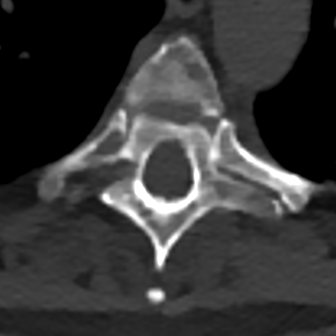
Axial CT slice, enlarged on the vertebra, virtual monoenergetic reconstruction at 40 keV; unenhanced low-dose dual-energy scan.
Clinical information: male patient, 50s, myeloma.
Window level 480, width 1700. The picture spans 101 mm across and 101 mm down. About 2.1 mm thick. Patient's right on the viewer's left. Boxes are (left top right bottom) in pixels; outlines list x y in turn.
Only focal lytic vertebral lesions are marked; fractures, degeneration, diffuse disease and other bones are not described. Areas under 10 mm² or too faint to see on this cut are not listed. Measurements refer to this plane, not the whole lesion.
Region: thoracic spine.
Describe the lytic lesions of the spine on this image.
| Finding | Size | Location |
|---|---|---|
| lytic lesion | 13 by 5 mm | outline (175 47 183 49 186 55 184 64 199 64 202 67 205 74 203 78 191 78 183 63 169 59 168 53) |
| lytic lesion | 4 by 2 mm | (126 162 134 176) |